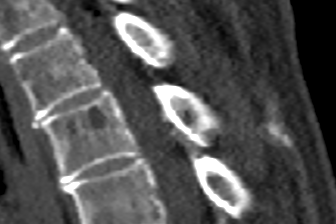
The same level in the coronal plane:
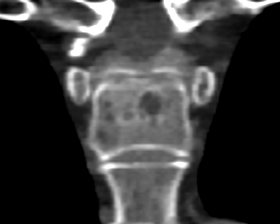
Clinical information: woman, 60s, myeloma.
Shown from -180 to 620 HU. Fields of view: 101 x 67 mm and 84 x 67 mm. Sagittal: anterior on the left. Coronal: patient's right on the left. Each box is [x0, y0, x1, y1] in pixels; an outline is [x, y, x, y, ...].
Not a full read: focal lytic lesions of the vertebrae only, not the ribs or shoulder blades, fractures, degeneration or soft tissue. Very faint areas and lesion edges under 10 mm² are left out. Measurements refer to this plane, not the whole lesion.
Sagittal and coronal CT close-ups of one vertebra, conventional image; low-dose, no contrast.
The pictures show the thoracic spine.
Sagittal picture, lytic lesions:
Partly shown osteolytic lesion, at [0, 0, 15, 25]. 7 by 6 mm osteolytic lesion, at [88, 107, 106, 129].
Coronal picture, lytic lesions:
7 by 6 mm osteolytic lesion, at [139, 92, 160, 113].
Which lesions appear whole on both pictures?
Sagittal [88, 107, 106, 129] matches coronal [139, 92, 160, 113]; AP 6 mm, transverse 6 mm, craniocaudal 7 mm.